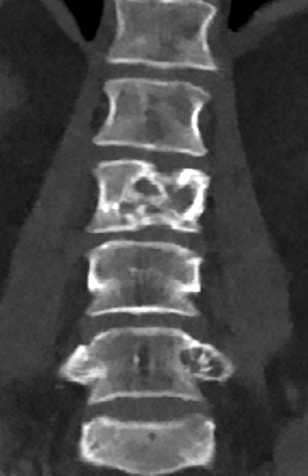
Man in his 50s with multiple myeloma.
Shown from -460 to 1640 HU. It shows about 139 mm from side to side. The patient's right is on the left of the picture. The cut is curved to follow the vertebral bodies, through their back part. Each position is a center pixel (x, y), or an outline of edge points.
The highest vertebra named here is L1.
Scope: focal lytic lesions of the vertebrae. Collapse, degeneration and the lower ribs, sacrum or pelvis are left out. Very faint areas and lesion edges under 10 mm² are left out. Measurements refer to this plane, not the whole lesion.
Coronal reconstruction of a spine CT, 40 keV virtual monoenergetic image; low-dose technique without contrast.
The image shows L1 to L5.
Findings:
Osteolytic lesion, 13 mm, in 2 parts (size of the first), outline (160, 37) (162, 37) (164, 41) (171, 41) (174, 48) (179, 52) (176, 53) (171, 60) (154, 60) (151, 57) (156, 57) (160, 52) (164, 53) (166, 51) (161, 47) (160, 44) (162, 41) (159, 38) and center (190, 30). 15 mm osteolytic lesion, in 3 parts (size of the first), center (180, 198), center (145, 187) and center (127, 204). 8 mm osteolytic lesion, at center (153, 208). 14 mm osteolytic lesion, at center (143, 360). Osteolytic lesion, 7 mm, in 2 parts (size of the first), center (216, 365) and center (185, 358).
Total: five osteolytic lesions.